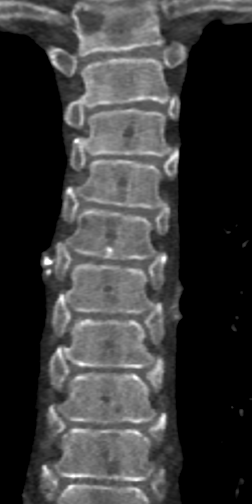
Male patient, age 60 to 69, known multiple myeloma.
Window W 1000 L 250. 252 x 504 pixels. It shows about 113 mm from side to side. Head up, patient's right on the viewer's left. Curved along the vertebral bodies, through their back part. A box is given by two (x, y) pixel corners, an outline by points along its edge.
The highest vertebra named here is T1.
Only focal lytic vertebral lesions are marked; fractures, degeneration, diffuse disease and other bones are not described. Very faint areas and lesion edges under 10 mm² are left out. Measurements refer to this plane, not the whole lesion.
Spine CT, coronal reformat, conventional image; non-contrast, dual-layer spectral CT.
Vertebrae in view: T1 to T10.
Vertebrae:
T1: (72, 0)-(163, 55)
T2: (81, 58)-(169, 107)
T3: (87, 109)-(169, 156)
T4: (77, 160)-(160, 207)
T5: (68, 209)-(154, 259)
T6: (66, 264)-(152, 313)
T7: (68, 320)-(152, 367)
T8: (59, 373)-(154, 422)
T9: (55, 428)-(152, 480)
T10: (57, 484)-(147, 503)
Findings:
[{"label": "focal osteolytic lesion", "size": "13 by 10 mm", "location": "(77, 9)-(104, 32)"},
{"label": "focal osteolytic lesion", "size": "4 by 4 mm", "location": "(118, 177)-(126, 185)"}]